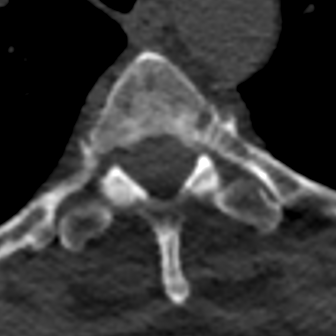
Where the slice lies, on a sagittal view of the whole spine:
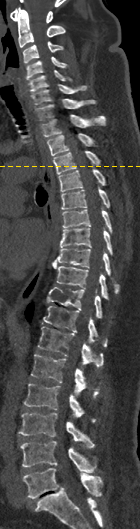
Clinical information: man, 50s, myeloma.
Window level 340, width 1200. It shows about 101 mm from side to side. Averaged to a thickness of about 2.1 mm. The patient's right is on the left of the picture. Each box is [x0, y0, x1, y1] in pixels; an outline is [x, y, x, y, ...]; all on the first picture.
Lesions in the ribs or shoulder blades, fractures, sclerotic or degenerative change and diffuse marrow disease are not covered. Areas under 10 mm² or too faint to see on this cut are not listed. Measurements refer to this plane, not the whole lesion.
Top picture: spine CT, axial close-up, conventional image; low-dose technique without contrast.
Levels in the slice: T3 and T4.
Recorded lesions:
Lytic lesion, 6 mm, at [143, 73, 155, 91]. 5 mm lytic lesion, at [198, 111, 210, 127].
In all, two lytic lesions on this image.